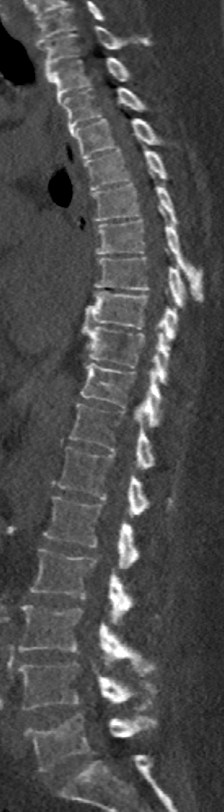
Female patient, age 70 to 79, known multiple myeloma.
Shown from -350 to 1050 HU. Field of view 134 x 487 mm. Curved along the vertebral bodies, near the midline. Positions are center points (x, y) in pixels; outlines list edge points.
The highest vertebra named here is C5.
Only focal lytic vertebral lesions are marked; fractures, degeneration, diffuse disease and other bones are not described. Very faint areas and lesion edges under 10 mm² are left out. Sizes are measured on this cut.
Spine CT, sagittal reformat, conventional reconstruction; low-dose technique without contrast.
Levels shown: C5 to L5.
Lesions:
Focal lytic lesion, 6 x 4 mm, at center (42, 5). Focal lytic lesion, 6 x 4 mm, at center (53, 26). Focal lytic lesion, 6 x 4 mm, at center (95, 104). 7 x 5 mm focal lytic lesion, at center (88, 145). 7 x 4 mm focal lytic lesion, at center (99, 131). Focal lytic lesion, 7 x 6 mm, at center (95, 180). Focal lytic lesion, 6 x 4 mm, at center (132, 281). 16 x 11 mm focal lytic lesion, at center (117, 344). 13 x 6 mm focal lytic lesion, at center (31, 639).
Summary: nine focal lytic lesions. Largest: 16 x 11 mm.